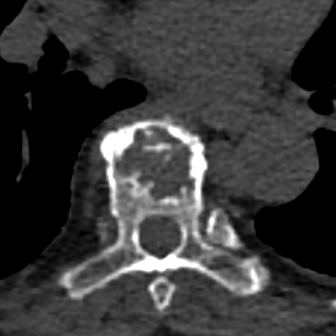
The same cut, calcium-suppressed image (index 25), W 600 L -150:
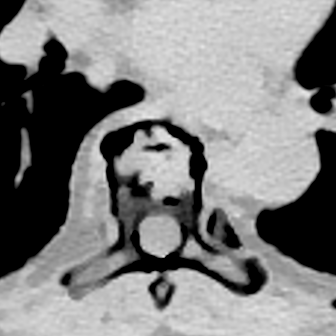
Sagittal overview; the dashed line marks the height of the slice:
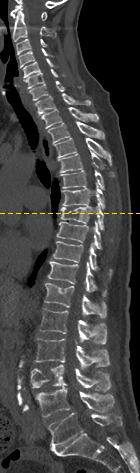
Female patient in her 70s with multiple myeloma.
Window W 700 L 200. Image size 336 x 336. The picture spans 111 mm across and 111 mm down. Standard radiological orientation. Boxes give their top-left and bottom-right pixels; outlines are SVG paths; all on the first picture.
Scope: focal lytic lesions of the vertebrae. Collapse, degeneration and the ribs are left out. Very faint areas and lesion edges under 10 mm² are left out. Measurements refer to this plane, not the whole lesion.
Top picture: spine CT, axial close-up, conventional reconstruction; unenhanced low-dose dual-energy scan.
The slice cuts parts of T7 and T8.
Vertebra: x1=62 y1=119 x2=259 y2=299.
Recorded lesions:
28 x 20 mm lytic lesion, outline M156 128H163L178 141L179 148L184 146L188 150L185 177L187 181L194 180V188L183 186L175 195L155 200L151 194L152 181L140 183L137 169L122 174L115 161L136 141L138 131L149 142L153 139L151 145L142 148L147 152H163V159L167 160L175 148L169 142L157 141Z.
6 x 5 mm lytic lesion, at x1=184 y1=241 x2=200 y2=257.